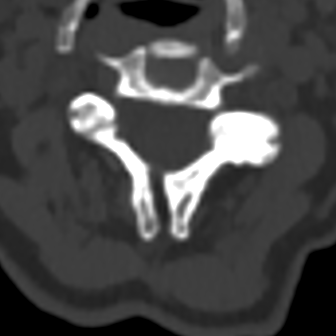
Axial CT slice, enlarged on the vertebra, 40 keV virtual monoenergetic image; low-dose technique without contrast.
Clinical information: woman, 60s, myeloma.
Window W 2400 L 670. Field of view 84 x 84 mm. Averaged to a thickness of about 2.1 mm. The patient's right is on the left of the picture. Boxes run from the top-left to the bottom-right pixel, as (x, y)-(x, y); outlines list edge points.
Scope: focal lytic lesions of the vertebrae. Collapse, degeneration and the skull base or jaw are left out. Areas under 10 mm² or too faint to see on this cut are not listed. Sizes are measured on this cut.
Region: cervical spine.
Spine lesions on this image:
No lytic lesion was outlined on this cut.